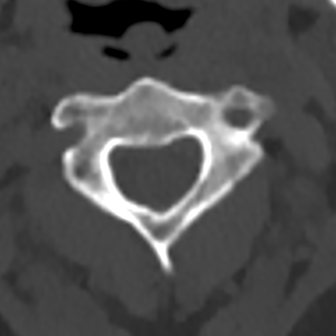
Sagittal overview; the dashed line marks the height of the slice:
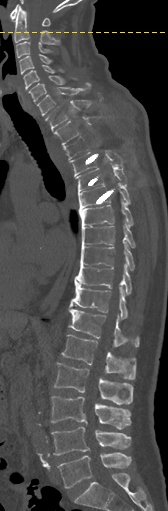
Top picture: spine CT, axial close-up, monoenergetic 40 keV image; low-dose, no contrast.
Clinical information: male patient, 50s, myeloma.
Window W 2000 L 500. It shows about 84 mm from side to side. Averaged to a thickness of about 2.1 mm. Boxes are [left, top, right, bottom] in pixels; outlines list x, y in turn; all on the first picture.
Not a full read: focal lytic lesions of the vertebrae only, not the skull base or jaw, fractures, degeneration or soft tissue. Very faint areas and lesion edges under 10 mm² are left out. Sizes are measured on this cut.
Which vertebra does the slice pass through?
This is C2.
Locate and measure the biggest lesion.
No lytic lesion was outlined on this cut.